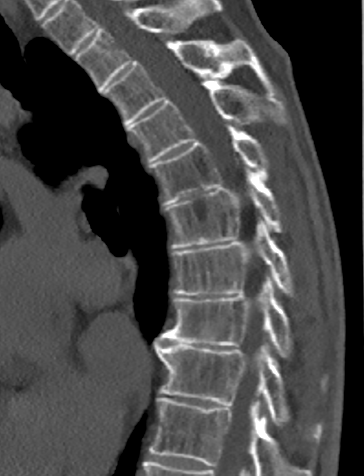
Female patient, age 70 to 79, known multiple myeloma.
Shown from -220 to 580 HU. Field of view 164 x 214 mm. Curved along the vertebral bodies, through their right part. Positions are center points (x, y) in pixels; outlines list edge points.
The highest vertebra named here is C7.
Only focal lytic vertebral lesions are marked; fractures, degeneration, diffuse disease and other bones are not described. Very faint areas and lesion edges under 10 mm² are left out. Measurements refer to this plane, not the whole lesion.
Sagittal CT reformat of the spine, monoenergetic 120 keV image; low-dose technique without contrast.
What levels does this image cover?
The image shows C7 to T11.
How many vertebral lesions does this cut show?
Seven focal osteolytic lesions.
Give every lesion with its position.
Focal osteolytic lesion, 16 mm, outline (188, 49) (195, 49) (200, 56) (215, 61) (216, 68) (198, 66) (186, 60) (184, 58) (184, 51).
Focal osteolytic lesion, 11 mm, at center (184, 185).
Focal osteolytic lesion, 14 mm, at center (200, 164).
Focal osteolytic lesion, 10 mm, at center (199, 209).
Focal osteolytic lesion, 10 mm, at center (224, 223).
Focal osteolytic lesion, 8 mm, at center (185, 268).
Focal osteolytic lesion, 9 mm, at center (166, 443).